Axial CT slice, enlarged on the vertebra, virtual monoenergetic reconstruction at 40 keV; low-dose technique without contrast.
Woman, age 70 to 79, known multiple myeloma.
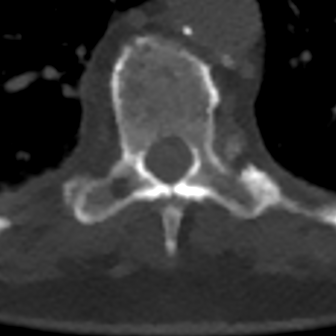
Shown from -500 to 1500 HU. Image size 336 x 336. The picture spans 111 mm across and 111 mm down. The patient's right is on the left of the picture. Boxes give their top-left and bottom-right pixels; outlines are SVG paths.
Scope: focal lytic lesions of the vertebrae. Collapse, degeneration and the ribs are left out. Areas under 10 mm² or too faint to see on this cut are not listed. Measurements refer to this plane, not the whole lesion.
The slice lies in the thoracic spine.
Levels in the slice: T8 and T9.
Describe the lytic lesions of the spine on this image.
- 24 x 7 mm lytic lesion, in 2 parts (size of the first), outline M144 46L150 49L139 56L144 62V67L138 71L136 76L144 83V90L133 102L131 109L135 114L131 115L128 112L127 100L122 97L125 79L130 74L127 60L135 57Z and x1=154 y1=67 x2=175 y2=80.